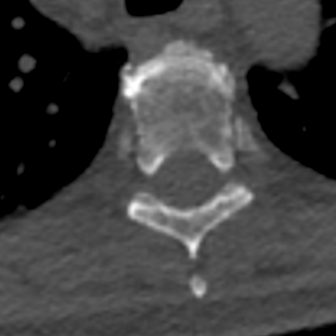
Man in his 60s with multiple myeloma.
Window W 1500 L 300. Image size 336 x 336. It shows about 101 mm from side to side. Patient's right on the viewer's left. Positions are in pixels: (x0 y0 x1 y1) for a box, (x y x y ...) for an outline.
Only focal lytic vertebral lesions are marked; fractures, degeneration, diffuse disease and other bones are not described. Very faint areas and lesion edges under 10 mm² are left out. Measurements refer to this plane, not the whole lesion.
Spine CT, axial close-up, conventional reconstruction; non-contrast, dual-layer spectral CT.
Region: thoracic spine.
This is T5.
The vertebra's cross-section is at (121 57 253 257).
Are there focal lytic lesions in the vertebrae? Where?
10 by 8 mm focal osteolytic lesion, at (171 90 201 116); mean about 90 HU.
8 by 6 mm focal osteolytic lesion, at (199 122 221 143).